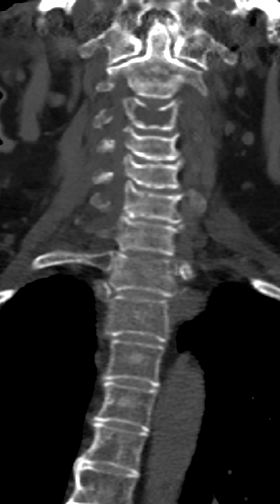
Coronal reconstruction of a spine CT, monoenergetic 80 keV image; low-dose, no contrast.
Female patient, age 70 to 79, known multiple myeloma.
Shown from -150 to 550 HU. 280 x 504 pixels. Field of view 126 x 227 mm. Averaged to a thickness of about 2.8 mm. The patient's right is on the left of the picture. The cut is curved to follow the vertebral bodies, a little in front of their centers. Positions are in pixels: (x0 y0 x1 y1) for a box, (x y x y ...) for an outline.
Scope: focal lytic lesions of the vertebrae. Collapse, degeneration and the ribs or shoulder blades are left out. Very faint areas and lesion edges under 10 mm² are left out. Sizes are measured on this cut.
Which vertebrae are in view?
Levels shown: C1 to T6.
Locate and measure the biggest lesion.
Lytic lesion, 17 x 8 mm, at (134 106 171 125).
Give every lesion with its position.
- Lytic lesion, 17 x 8 mm, at (134 106 171 125).
- Lytic lesion, 15 x 8 mm, at (93 436 116 460).